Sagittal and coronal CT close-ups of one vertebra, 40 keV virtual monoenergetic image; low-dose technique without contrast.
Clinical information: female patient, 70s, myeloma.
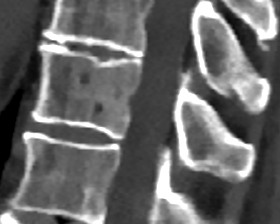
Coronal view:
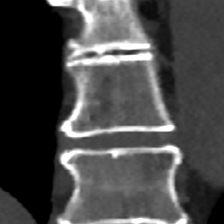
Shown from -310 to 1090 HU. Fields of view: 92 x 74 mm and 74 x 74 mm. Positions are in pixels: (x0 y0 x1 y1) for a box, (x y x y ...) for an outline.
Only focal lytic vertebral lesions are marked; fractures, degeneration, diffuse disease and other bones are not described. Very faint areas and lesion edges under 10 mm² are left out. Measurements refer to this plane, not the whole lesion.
Region: thoracic spine.
Centered on T10. Also in view: T8, T9 and T11.
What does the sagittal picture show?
19 x 7 mm osteolytic lesion, at (50 57 71 115).
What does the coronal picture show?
Osteolytic lesion, 18 x 7 mm, at (90 74 114 125). 7 x 5 mm osteolytic lesion, at (143 160 164 177).
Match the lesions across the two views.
Sagittal (50 57 71 115) matches coronal (90 74 114 125); AP 7 mm, transverse 8 mm, craniocaudal 19 mm.